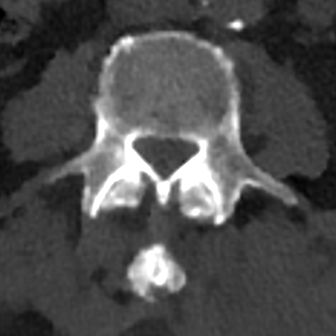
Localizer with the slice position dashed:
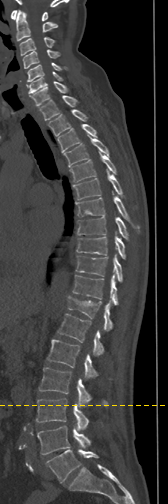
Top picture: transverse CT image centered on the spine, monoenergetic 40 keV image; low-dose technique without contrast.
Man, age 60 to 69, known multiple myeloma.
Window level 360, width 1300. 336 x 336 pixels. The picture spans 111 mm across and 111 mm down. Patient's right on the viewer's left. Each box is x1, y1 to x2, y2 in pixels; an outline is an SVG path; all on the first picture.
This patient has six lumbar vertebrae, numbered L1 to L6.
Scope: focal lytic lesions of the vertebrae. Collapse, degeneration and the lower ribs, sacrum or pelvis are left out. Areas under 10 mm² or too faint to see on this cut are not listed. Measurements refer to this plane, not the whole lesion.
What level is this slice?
Levels in the slice: L3 and L4.
L4 lies at x1=44 y1=31 x2=296 y2=223.
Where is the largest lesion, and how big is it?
No focal lytic lesion is marked on this image.